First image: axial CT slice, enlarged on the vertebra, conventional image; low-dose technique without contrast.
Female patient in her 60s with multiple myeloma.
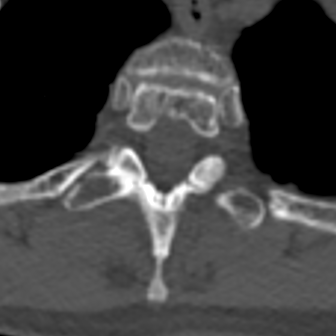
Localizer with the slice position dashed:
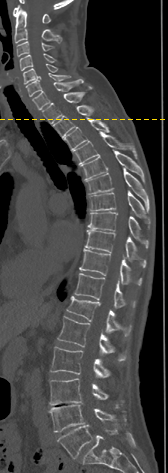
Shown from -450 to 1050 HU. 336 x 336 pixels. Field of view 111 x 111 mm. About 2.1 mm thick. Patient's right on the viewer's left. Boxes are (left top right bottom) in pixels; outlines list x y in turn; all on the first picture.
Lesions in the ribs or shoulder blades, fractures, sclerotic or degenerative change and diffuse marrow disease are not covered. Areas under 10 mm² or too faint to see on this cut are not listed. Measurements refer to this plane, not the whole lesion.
The slice cuts parts of T1, T2 and T3.
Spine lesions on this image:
0.6 x 0.3 cm focal osteolytic lesion, at (174 99 191 108).
Summary: one focal osteolytic lesion.